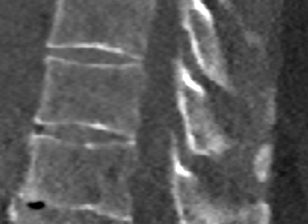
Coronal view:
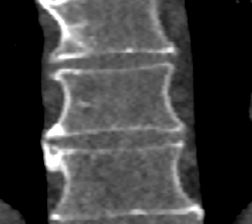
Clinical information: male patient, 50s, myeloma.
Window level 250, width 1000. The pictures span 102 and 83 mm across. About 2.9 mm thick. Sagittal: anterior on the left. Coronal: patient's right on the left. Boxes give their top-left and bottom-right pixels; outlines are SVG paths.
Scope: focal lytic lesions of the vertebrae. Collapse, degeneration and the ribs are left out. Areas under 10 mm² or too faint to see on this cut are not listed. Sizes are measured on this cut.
Two enlarged CT reformats of a vertebra, sagittal then coronal, standard (polyenergetic) image; low-dose, no contrast.
Thoracic spine.
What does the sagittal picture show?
No lytic lesion is recorded on this cut.
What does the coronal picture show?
No lytic lesion was outlined on this cut.